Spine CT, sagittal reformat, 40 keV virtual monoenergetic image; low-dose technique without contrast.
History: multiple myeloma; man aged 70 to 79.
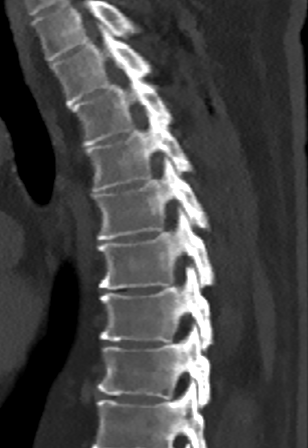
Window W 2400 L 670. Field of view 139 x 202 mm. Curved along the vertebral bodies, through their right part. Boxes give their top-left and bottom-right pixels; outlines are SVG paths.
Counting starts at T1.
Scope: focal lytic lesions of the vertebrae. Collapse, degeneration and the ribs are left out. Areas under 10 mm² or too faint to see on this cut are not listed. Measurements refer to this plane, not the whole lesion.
Vertebrae in view: T1 to T10.
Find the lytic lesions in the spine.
- Focal osteolytic lesion, 4 by 2 mm, at x1=46 y1=41 x2=55 y2=46.